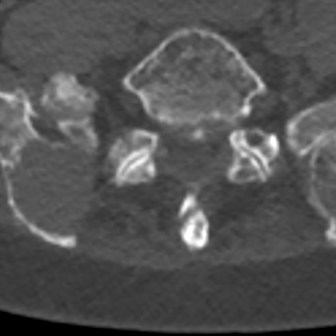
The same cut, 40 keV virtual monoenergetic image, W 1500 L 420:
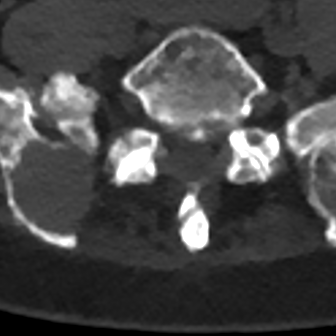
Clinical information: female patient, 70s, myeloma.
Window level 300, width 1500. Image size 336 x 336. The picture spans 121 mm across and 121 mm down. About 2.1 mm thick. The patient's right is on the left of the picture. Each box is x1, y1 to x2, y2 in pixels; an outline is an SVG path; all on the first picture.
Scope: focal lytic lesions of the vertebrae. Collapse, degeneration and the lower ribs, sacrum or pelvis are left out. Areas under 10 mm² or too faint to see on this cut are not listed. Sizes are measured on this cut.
Top picture: transverse CT image centered on the spine, standard (polyenergetic) image; low-dose, no contrast.
Lumbar spine.
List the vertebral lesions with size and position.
[{"label": "osteolytic lesion", "size": "13 mm", "location": "outline M157 66L164 69L162 74L167 80L166 83H161L157 79L145 83L139 88L133 85V77L139 71H144L149 76Z"},
{"label": "osteolytic lesion", "size": "15 mm", "location": "outline M194 35L199 36L205 43L198 48L188 45L174 61L166 59L165 47L171 41L177 38H190Z"}]